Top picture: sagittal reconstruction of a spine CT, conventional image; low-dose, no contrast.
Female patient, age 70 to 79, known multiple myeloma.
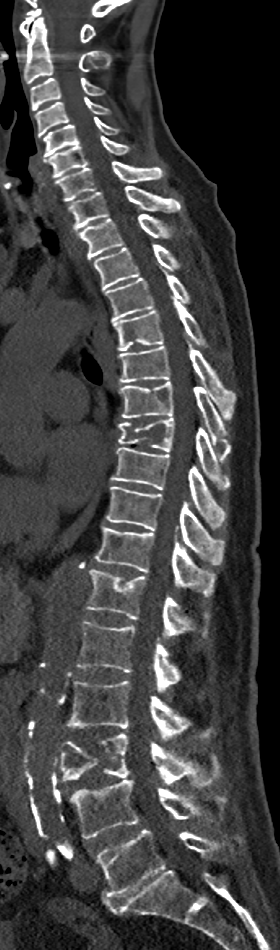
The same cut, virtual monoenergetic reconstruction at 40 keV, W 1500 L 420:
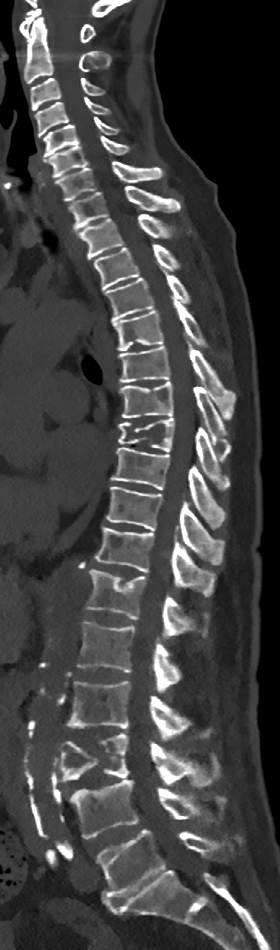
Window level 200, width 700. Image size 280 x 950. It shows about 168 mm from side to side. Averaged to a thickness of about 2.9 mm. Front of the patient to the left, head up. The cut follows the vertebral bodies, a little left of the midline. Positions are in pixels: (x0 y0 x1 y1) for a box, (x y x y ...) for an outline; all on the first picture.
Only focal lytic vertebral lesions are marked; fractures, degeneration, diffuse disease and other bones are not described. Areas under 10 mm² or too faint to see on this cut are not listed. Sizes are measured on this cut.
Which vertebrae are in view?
Levels shown: C1 to L5.
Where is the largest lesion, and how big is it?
Focal lytic lesion, 30 x 18 mm, seen as 2 separate areas, of which the first was measured, outline (77 741 94 741 99 746 103 746 106 753 111 752 109 749 107 749 107 745 110 741 112 746 116 749 115 753 117 755 114 755 113 758 120 765 119 768 116 770 108 767 94 768 99 763 98 758 89 754 82 746 79 746 76 743) and outline (66 745 68 745 72 749 73 753 80 753 84 758 88 759 88 761 77 767 70 767 68 764 65 764 66 757 69 753 63 750 63 747).
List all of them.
Focal lytic lesion, 6 x 4 mm, at (83 61 90 68).
Focal lytic lesion, 7 x 6 mm, at (53 132 62 141).
Focal lytic lesion, 8 x 4 mm, at (73 153 82 163).
Focal lytic lesion, 7 x 4 mm, at (73 180 83 187).
Focal lytic lesion, 9 x 6 mm, at (83 203 93 216).
Focal lytic lesion, 12 x 7 mm, at (123 323 135 341).
Focal lytic lesion, 9 x 7 mm, at (157 388 168 402).
Focal lytic lesion, 26 x 12 mm, outline (156 424 162 424 165 428 166 436 163 437 161 442 155 443 153 441 149 441 145 444 142 443 146 438 145 436 130 438 125 441 124 440 127 434 125 427 135 426 134 432 138 433 141 430 148 430).
Focal lytic lesion, 11 x 7 mm, at (137 456 153 467).
Focal lytic lesion, 4 x 3 mm, at (119 505 123 511).
Focal lytic lesion, 8 x 3 mm, at (151 499 156 511).
Focal lytic lesion, 9 x 8 mm, at (110 535 122 548).
Focal lytic lesion, 12 x 8 mm, at (97 589 109 606).
Focal lytic lesion, 30 x 18 mm, seen as 2 separate areas, of which the first was measured, outline (77 741 94 741 99 746 103 746 106 753 111 752 109 749 107 749 107 745 110 741 112 746 116 749 115 753 117 755 114 755 113 758 120 765 119 768 116 770 108 767 94 768 99 763 98 758 89 754 82 746 79 746 76 743) and outline (66 745 68 745 72 749 73 753 80 753 84 758 88 759 88 761 77 767 70 767 68 764 65 764 66 757 69 753 63 750 63 747).